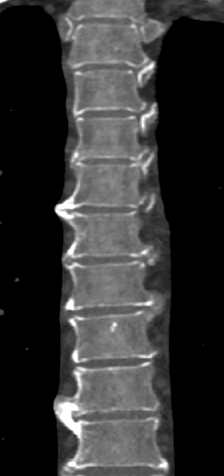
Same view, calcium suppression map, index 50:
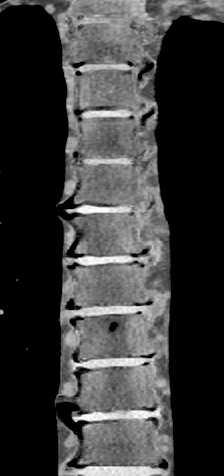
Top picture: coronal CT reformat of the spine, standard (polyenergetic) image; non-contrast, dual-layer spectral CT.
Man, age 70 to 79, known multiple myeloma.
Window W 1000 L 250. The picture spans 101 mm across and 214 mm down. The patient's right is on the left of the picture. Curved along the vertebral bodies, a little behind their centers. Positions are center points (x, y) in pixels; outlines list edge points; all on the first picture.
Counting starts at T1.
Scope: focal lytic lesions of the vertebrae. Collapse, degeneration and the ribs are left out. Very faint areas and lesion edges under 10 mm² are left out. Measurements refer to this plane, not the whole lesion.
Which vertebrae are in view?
Vertebrae in view: T1 to T10.
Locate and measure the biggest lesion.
12 x 5 mm lytic lesion, at center (85, 94); about 140 HU inside.
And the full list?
- 12 x 5 mm lytic lesion, at center (85, 94); about 140 HU inside.
- 6 x 4 mm lytic lesion, at center (86, 139).
- 7 x 4 mm lytic lesion, at center (125, 141).